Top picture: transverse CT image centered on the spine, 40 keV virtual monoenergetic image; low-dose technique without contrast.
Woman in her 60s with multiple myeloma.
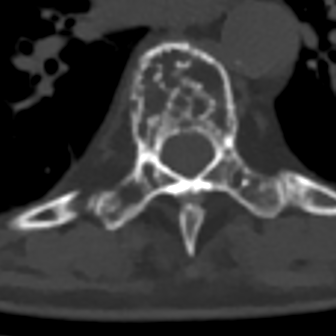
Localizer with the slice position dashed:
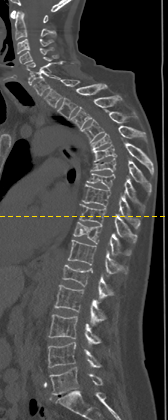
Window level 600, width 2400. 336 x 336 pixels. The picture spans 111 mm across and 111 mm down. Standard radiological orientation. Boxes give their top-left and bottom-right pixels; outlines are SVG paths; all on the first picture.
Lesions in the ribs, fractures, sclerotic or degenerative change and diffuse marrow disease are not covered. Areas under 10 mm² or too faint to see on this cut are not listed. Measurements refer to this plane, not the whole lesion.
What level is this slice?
Levels in the slice: T9 and T10.
T10 lies at x1=97 y1=43 x2=282 y2=229.
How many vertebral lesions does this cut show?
Two focal osteolytic lesions.
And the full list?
6 x 4 mm focal osteolytic lesion, at x1=122 y1=187 x2=140 y2=199.
32 x 12 mm focal osteolytic lesion, in 4 parts (size of the first), outline M174 49L187 53L188 58L176 60L173 63L171 75L179 81L174 87L165 85L162 79V66L159 63L155 66L152 79L167 97L163 108L146 119V136L142 137L138 126L143 120L144 113V86L142 84L144 72L153 65L155 58H160L163 53Z, outline M195 59L210 64L220 74L223 83V109L226 113L225 128H219L211 117L218 104L217 99L211 96L200 82L183 74V71L187 70Z, x1=192 y1=98 x2=205 y2=116 and x1=174 y1=88 x2=191 y2=105.